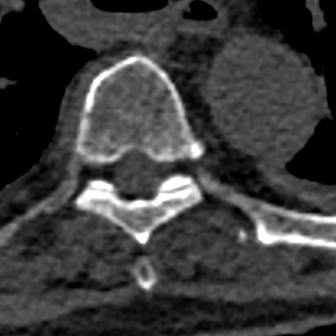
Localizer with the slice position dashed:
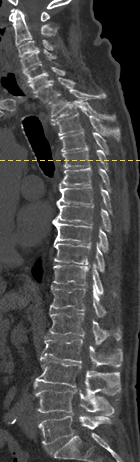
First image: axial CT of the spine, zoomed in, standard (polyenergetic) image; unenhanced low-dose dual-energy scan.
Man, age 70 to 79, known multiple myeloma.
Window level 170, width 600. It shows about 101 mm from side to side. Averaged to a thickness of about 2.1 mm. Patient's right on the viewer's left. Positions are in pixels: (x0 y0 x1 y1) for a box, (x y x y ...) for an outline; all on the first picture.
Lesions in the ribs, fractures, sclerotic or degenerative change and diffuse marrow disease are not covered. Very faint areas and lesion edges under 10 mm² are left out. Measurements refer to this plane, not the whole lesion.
The slice cuts parts of T4, T5 and T6.
Vertebra: (77 57 200 242).
Lesions:
| Finding | Size | Location |
|---|---|---|
| lytic lesion | 8 by 6 mm | (90 106 109 131) |